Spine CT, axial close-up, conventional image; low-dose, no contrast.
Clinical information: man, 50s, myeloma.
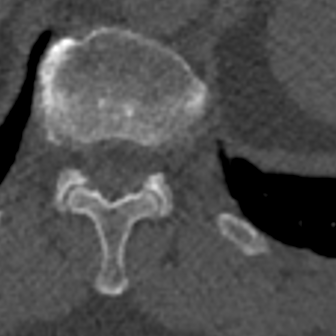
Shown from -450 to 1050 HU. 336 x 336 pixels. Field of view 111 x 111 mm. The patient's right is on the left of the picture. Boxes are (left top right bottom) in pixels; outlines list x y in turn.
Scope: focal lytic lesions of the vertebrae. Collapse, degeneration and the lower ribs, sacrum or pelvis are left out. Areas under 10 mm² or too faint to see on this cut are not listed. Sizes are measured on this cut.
The slice lies in the thoracic and lumbar spine.
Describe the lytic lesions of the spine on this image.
10 mm lytic lesion, at (75 48 100 71).
In all, one lytic lesion on this image.